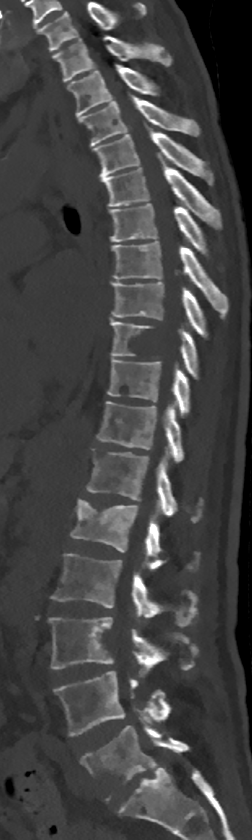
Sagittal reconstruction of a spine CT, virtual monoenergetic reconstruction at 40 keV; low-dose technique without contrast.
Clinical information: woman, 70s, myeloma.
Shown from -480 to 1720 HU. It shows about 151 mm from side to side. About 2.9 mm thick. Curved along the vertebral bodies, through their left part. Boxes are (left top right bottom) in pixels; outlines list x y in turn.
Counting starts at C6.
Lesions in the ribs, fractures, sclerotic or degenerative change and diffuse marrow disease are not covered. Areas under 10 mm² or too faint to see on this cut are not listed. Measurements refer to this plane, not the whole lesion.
Vertebrae in view: C6 to L5.
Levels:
C6: (25 0 61 28)
C7: (38 2 144 50)
T1: (53 36 172 81)
T2: (67 66 151 115)
T3: (79 96 198 145)
T4: (93 131 213 183)
T5: (101 157 221 227)
T6: (110 204 204 249)
T7: (113 242 227 314)
T8: (113 282 206 335)
T9: (111 320 198 375)
T10: (108 360 190 415)
T11: (96 402 182 462)
T12: (87 449 201 522)
L1: (70 500 162 570)
L2: (51 553 196 625)
L3: (49 617 198 676)
L4: (54 671 170 735)
L5: (80 727 188 782)
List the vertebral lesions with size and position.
10 x 6 mm osteolytic lesion, at (80 94 90 109). Osteolytic lesion, 7 x 5 mm, at (93 127 103 134). Osteolytic lesion, 5 x 4 mm, at (116 183 123 190). Osteolytic lesion, 30 x 14 mm, outline (157 325 173 326 173 332 168 335 168 340 166 342 153 344 148 347 147 352 142 354 136 354 127 346 128 338 138 335 141 331 153 328). Osteolytic lesion, 7 x 6 mm, at (119 384 128 395). 14 x 6 mm osteolytic lesion, at (109 413 118 436). 6 x 3 mm osteolytic lesion, at (96 452 105 457). 5 x 3 mm osteolytic lesion, at (80 520 86 526). Osteolytic lesion, 8 x 6 mm, at (72 709 81 721). 17 x 6 mm osteolytic lesion, at (96 770 123 779). Osteolytic lesion, 7 x 5 mm, at (115 751 125 758).
In all, eleven osteolytic lesions on this image. Largest: 30 x 14 mm.